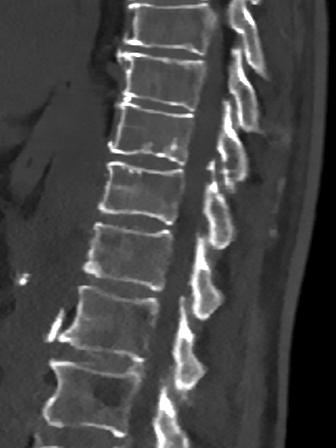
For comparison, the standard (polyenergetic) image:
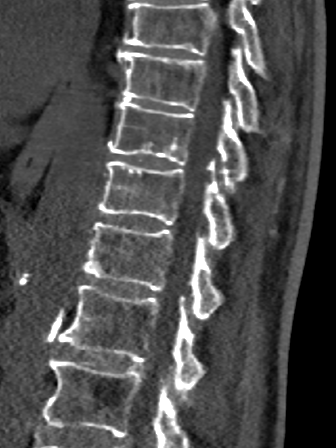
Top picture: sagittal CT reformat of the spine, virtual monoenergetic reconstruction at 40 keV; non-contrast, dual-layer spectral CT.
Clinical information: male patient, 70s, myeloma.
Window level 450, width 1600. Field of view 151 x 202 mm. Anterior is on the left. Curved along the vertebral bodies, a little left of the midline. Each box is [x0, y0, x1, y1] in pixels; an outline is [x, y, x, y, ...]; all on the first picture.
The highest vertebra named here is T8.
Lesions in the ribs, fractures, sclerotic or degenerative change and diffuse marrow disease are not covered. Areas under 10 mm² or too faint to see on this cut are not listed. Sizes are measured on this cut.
Levels shown: T8 to L2.
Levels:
T8: [126, 0, 266, 74]
T9: [118, 48, 258, 130]
T10: [108, 102, 245, 189]
T11: [100, 162, 233, 247]
T12: [83, 223, 222, 318]
L1: [58, 286, 203, 391]
L2: [43, 361, 189, 447]
Recorded lesions:
Osteolytic lesion, 9 x 5 mm, at [102, 234, 120, 246].
Osteolytic lesion, 13 x 7 mm, at [93, 389, 120, 406].